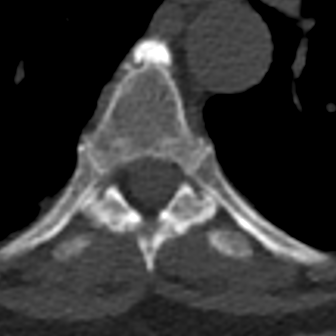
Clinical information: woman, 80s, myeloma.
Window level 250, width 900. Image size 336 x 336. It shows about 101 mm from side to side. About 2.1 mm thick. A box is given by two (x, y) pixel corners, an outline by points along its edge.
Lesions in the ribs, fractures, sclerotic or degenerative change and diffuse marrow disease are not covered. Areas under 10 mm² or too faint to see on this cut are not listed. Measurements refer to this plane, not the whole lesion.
Spine CT, axial close-up, monoenergetic 80 keV image; non-contrast, dual-layer spectral CT.
Region: thoracic spine.
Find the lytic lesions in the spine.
No lytic lesion was outlined on this cut.